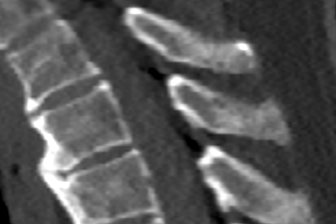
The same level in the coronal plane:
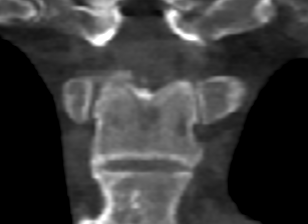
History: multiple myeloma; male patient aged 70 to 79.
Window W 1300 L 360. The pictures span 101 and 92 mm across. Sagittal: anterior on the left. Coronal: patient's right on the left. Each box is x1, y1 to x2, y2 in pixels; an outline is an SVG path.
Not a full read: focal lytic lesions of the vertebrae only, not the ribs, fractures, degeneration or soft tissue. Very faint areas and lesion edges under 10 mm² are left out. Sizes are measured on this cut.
Spine CT, one level in sagittal and coronal reformats, standard (polyenergetic) image; low-dose, no contrast.
Region: thoracic spine.
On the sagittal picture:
Partly visible focal lytic lesion, at x1=20 y1=0 x2=39 y2=13. Focal lytic lesion, 6 mm, at x1=60 y1=44 x2=76 y2=61. Focal lytic lesion, 12 mm, at x1=92 y1=98 x2=118 y2=132.
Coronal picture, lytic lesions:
8 mm focal lytic lesion, at x1=138 y1=106 x2=159 y2=131. Focal lytic lesion, 6 mm, at x1=177 y1=115 x2=185 y2=135.
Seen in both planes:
The lesion at x1=92 y1=98 x2=118 y2=132 (sagittal) is the one at x1=138 y1=106 x2=159 y2=131 (coronal): 8 mm front to back, 6 mm side to side, 10 mm tall.